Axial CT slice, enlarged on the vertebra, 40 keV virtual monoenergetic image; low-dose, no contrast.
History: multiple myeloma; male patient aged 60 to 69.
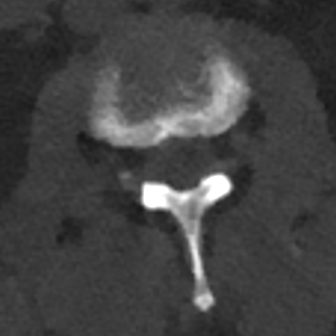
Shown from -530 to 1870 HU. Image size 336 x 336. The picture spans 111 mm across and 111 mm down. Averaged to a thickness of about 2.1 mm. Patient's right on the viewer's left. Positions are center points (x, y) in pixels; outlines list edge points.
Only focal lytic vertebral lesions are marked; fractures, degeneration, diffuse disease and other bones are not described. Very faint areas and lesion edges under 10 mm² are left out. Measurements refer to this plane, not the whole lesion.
Lumbar spine.
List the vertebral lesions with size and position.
No lytic lesion was outlined on this cut.